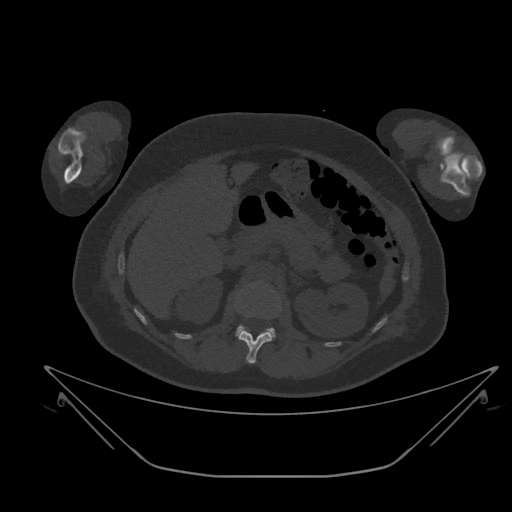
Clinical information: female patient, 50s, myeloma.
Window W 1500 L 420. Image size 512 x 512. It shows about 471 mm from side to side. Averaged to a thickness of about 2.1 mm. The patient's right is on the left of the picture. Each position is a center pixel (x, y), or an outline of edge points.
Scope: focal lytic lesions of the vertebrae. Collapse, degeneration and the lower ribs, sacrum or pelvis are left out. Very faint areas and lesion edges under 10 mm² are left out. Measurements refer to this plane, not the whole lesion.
Axial CT slice of the trunk, monoenergetic 80 keV image; unenhanced low-dose dual-energy scan.
The slice lies in the lumbar spine.
Lesions:
No lytic lesion is recorded on this cut.